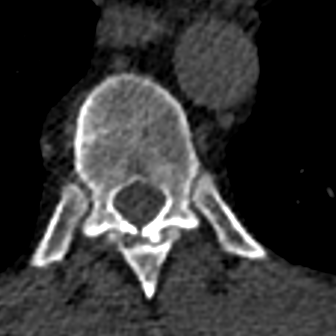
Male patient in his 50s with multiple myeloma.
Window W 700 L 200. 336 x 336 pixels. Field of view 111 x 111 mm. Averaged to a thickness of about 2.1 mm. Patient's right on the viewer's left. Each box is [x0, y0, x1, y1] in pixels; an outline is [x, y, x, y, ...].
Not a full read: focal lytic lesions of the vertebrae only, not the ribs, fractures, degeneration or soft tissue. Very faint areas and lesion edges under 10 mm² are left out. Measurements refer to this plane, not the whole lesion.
Axial CT slice, enlarged on the vertebra, conventional reconstruction; low-dose, no contrast.
Region: thoracic spine.
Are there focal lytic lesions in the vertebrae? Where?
No focal lytic lesion is marked on this image.